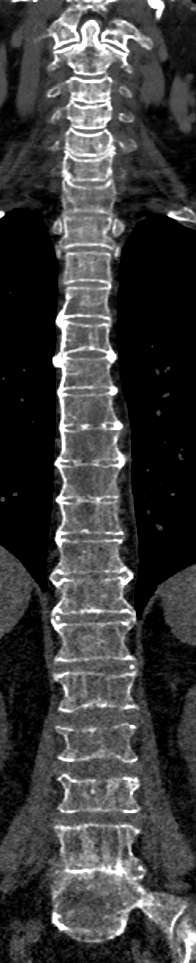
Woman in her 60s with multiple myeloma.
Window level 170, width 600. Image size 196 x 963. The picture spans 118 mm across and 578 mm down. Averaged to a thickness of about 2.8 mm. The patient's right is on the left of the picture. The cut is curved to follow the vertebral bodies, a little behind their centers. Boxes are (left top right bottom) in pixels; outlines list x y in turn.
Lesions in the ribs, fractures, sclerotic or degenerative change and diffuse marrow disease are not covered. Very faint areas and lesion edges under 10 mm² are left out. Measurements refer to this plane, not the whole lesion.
Coronal CT reformat of the spine, conventional reconstruction; low-dose, no contrast.
The image shows C1 to L5.
Findings:
- Lytic lesion, 8 x 4 mm, at (72 80 78 91).
- Lytic lesion, 12 x 5 mm, at (67 159 75 176).
- Lytic lesion, 5 x 4 mm, at (103 199 110 206).
- Lytic lesion, 12 x 7 mm, at (65 298 80 313); attenuation near 60 HU.
- Lytic lesion, 12 x 8 mm, seen as 2 separate areas, of which the first was measured, (76 328 90 345) and (98 328 105 346); attenuation near 70 HU.
- Lytic lesion, 11 x 6 mm, at (67 375 83 385).
- Lytic lesion, 22 x 16 mm, seen as 2 separate areas, of which the first was measured, (70 430 99 461) and (68 466 96 494); attenuation near 50 HU.
- Lytic lesion, 16 x 11 mm, at (76 503 94 528); attenuation near 40 HU.
- Lytic lesion, 10 x 9 mm, at (64 544 79 558); attenuation near 40 HU.
- Lytic lesion, 16 x 11 mm, at (64 831 81 856); attenuation near 60 HU.
- Lytic lesion, 23 x 16 mm, at (88 827 118 854); attenuation near 50 HU.
- Lytic lesion, 8 x 3 mm, at (122 847 127 859).